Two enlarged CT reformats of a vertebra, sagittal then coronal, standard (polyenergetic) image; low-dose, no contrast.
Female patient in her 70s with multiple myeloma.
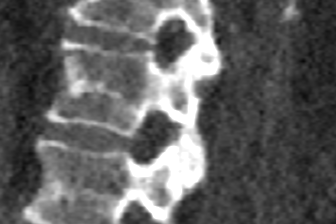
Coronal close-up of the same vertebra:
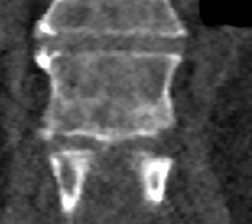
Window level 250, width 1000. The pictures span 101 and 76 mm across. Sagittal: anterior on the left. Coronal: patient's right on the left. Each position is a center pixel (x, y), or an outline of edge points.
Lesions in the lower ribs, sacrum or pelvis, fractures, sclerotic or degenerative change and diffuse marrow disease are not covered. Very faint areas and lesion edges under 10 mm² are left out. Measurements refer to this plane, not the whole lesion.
The pictures show the thoracic and lumbar spine.
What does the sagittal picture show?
1.1 x 0.9 cm focal osteolytic lesion, outline (129, 68) (140, 71) (138, 77) (142, 85) (135, 99) (125, 98) (119, 88) (108, 87) (113, 79) (121, 78) (123, 72).
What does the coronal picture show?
1.0 x 0.6 cm focal osteolytic lesion, outline (150, 68) (163, 69) (163, 84) (156, 99) (141, 95) (142, 87) (149, 83) (142, 80) (148, 76).
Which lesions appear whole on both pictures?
Sagittal center (125, 83) matches coronal center (152, 83); AP 10 mm, transverse 7 mm, craniocaudal 9 mm.